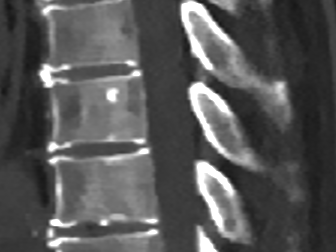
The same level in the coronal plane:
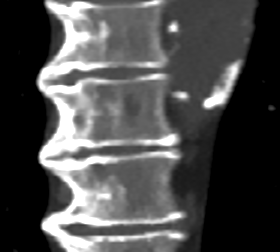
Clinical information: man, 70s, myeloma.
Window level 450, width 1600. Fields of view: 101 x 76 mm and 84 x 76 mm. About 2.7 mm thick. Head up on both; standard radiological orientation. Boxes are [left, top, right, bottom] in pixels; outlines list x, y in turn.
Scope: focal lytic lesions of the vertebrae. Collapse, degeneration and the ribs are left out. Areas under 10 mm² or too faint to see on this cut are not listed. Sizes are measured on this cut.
Sagittal and coronal CT close-ups of one vertebra, virtual monoenergetic reconstruction at 40 keV; non-contrast, dual-layer spectral CT.
Region: thoracic spine.
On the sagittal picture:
- Osteolytic lesion, 8 mm, outline [69, 96, 78, 96, 79, 113, 67, 121, 62, 116, 62, 104].
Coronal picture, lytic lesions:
Osteolytic lesion, 8 mm, at [124, 94, 140, 118].
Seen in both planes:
The lesion at [62, 96, 79, 121] (sagittal) is the one at [124, 94, 140, 118] (coronal): 5 mm front to back, 5 mm side to side, 8 mm tall.